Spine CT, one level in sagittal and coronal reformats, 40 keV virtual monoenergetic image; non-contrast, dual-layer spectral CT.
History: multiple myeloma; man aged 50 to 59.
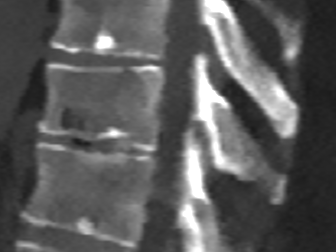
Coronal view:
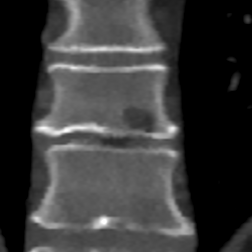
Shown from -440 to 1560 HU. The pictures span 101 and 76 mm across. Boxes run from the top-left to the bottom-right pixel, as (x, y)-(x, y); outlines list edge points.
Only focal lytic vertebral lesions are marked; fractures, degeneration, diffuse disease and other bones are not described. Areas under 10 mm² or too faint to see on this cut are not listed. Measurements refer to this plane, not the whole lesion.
Region: thoracic spine.
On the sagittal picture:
| Label | Size on this cut | Position |
|---|---|---|
| osteolytic lesion | 8 by 6 mm | (62, 107)-(84, 129) |
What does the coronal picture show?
| Label | Size on this cut | Position |
|---|---|---|
| osteolytic lesion | 11 by 6 mm | (123, 106)-(154, 132) |
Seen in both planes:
Sagittal (62, 107)-(84, 129) matches coronal (123, 106)-(154, 132); AP 7 mm, transverse 9 mm, craniocaudal 8 mm.